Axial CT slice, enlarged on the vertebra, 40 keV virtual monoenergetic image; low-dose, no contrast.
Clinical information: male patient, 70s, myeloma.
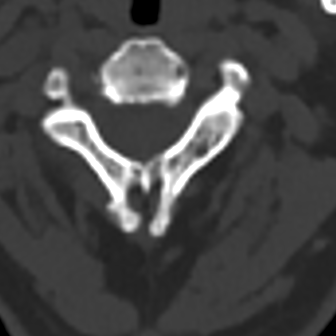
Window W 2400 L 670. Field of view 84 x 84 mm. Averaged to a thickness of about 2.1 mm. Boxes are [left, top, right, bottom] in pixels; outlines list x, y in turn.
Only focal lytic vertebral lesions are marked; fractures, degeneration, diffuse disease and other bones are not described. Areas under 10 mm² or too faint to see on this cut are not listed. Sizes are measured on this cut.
Level: C2.
Vertebra: [41, 37, 249, 235].
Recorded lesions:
No focal lytic lesion is marked on this image.